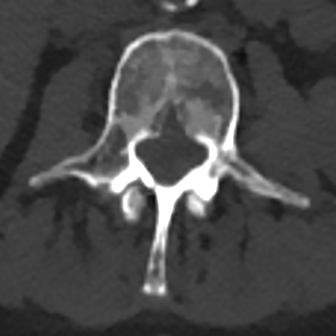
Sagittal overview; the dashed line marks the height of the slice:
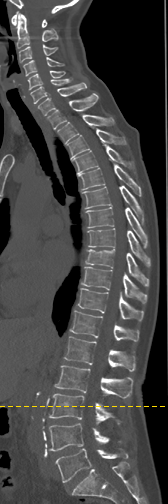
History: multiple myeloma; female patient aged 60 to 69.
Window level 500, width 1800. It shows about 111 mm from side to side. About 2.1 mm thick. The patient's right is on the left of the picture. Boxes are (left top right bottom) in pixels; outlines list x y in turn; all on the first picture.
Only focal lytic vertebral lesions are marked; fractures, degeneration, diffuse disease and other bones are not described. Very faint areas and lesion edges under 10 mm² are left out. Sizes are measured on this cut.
Top picture: axial CT slice, enlarged on the vertebra, 40 keV virtual monoenergetic image; non-contrast, dual-layer spectral CT.
The slice cuts parts of L2 and L3.
Vertebra: (30 29 308 295).
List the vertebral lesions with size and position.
Focal lytic lesion, 8 x 5 mm, outline (116 127 125 133 125 143 113 152 109 137).
Focal lytic lesion, 10 x 6 mm, outline (127 86 134 87 134 94 137 98 137 107 133 114 124 111 118 113 118 95).
Focal lytic lesion, 15 x 8 mm, outline (204 83 211 83 216 88 226 90 229 104 223 113 214 108 208 100 189 96 186 93 187 89 199 88).